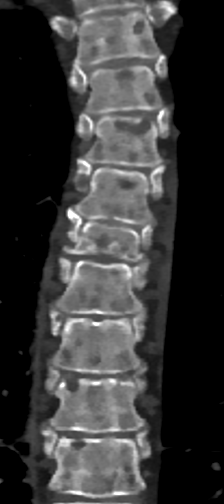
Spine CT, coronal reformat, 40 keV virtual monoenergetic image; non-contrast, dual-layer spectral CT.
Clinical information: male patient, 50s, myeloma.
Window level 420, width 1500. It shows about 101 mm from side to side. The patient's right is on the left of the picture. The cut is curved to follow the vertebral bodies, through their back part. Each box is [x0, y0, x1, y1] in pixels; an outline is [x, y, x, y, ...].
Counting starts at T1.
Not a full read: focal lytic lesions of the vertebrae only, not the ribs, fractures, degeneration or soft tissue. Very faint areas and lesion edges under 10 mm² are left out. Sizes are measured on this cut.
Vertebrae in view: T1 to T10.
Recorded lesions:
| Finding | Size | Location |
|---|---|---|
| focal lytic lesion | 7 mm | in 2 parts (size of the first), [133, 20, 143, 33] and [140, 40, 149, 48] |
| focal lytic lesion | 9 mm | [115, 71, 134, 79] |
| focal lytic lesion | 7 mm | [93, 144, 102, 158] |
| focal lytic lesion | 16 mm | outline [143, 119, 147, 119, 150, 122, 150, 127, 142, 136, 128, 132, 125, 129, 116, 128, 114, 125, 115, 122, 126, 122, 130, 126, 135, 126] |
| focal lytic lesion | 8 mm | [118, 178, 136, 188] |
| focal lytic lesion | 7 mm | [96, 235, 109, 247] |
| focal lytic lesion | 4 mm | [62, 350, 69, 358] |
| focal lytic lesion | 7 mm | [66, 379, 78, 391] |
| focal lytic lesion | 7 mm | [71, 440, 85, 449] |
| focal lytic lesion | 5 mm | [127, 475, 134, 485] |